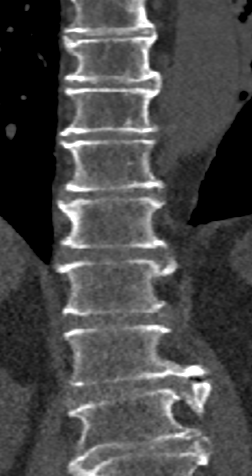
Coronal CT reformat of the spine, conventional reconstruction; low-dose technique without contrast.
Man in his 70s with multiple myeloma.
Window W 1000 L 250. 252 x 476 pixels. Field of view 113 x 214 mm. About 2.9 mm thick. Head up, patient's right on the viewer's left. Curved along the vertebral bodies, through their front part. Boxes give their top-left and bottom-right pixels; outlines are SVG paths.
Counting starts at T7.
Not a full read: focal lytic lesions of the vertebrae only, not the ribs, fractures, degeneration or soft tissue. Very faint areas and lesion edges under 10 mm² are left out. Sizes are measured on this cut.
Levels shown: T7 to L3.
Levels:
T7: x1=67 y1=0 x2=152 y2=32; T8: x1=65 y1=34 x2=161 y2=81; T9: x1=61 y1=86 x2=159 y2=133; T10: x1=62 y1=139 x2=162 y2=190; T11: x1=58 y1=198 x2=165 y2=247; T12: x1=58 y1=260 x2=176 y2=314; L1: x1=65 y1=325 x2=202 y2=385; L2: x1=69 y1=382 x2=209 y2=465; L3: x1=71 y1=451 x2=207 y2=475
Findings:
| Finding | Size | Location |
|---|---|---|
| focal osteolytic lesion | 4 mm | x1=97 y1=44 x2=103 y2=53 |
| focal osteolytic lesion | 14 mm, about 30 HU inside | x1=106 y1=44 x2=133 y2=73 |
| focal osteolytic lesion | 13 mm, about 20 HU inside | x1=110 y1=92 x2=127 y2=119 |
| focal osteolytic lesion | 11 mm, about 40 HU inside | x1=84 y1=147 x2=107 y2=166 |